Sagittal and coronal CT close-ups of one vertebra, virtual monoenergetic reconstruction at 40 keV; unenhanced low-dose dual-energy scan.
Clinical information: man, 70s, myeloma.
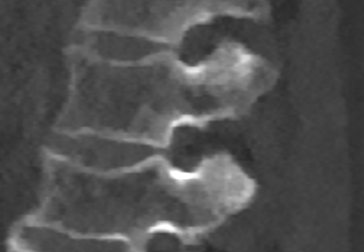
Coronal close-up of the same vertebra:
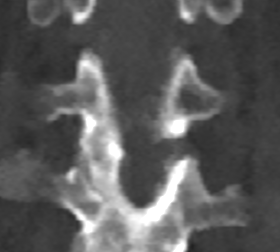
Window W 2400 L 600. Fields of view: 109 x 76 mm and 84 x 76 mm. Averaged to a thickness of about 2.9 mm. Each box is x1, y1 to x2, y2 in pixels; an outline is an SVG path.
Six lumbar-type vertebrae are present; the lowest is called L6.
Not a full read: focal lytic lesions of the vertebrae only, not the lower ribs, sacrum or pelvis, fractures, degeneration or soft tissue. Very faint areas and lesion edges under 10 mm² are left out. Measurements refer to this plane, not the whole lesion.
Region: thoracic and lumbar spine.
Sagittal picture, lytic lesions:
- 12 mm focal osteolytic lesion, outline M112 95L138 103L127 131L108 125L111 117L106 113L114 106Z.
- 9 mm focal osteolytic lesion, outline M187 93L195 97L207 93L214 98V104L199 111L186 100Z.
- 12 mm focal osteolytic lesion, outline M115 183L144 185L146 191L136 202L131 196H110L105 186Z.
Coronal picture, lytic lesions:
8 mm focal osteolytic lesion, outline M186 90L199 98L202 106L200 108L191 109L179 101L181 93Z.
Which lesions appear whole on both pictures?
Sagittal x1=186 y1=93 x2=214 y2=111 matches coronal x1=179 y1=90 x2=202 y2=109; AP 8 mm, transverse 7 mm, craniocaudal 6 mm.